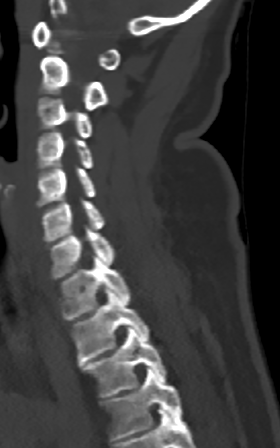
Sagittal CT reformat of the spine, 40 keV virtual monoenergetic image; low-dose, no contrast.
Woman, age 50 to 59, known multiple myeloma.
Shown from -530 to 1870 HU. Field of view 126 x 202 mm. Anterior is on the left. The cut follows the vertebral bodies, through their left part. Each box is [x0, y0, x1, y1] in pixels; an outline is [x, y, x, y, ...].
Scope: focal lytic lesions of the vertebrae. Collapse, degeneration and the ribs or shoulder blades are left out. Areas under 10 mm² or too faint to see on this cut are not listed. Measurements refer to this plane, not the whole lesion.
Vertebrae in view: C1 to T5.
Vertebrae:
C1: [32, 21, 119, 69]
C2: [40, 57, 107, 109]
C3: [38, 97, 92, 138]
C4: [36, 132, 93, 166]
C5: [38, 168, 95, 205]
C6: [43, 201, 103, 240]
C7: [51, 230, 113, 277]
T1: [61, 257, 129, 319]
T2: [71, 291, 150, 364]
T3: [84, 328, 166, 396]
T4: [106, 369, 182, 439]
T5: [114, 410, 195, 447]
Spine lesions on this image:
No lytic lesion was outlined on this cut.